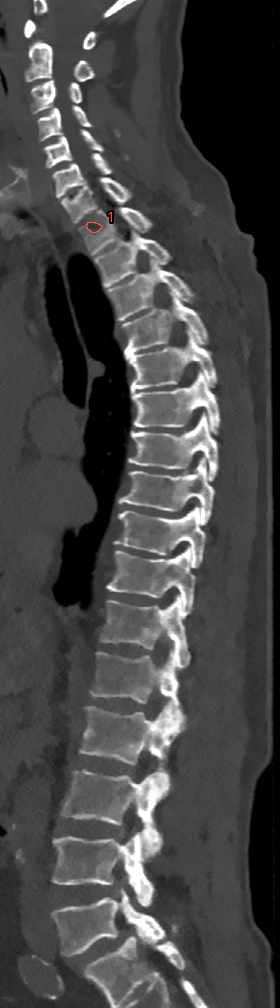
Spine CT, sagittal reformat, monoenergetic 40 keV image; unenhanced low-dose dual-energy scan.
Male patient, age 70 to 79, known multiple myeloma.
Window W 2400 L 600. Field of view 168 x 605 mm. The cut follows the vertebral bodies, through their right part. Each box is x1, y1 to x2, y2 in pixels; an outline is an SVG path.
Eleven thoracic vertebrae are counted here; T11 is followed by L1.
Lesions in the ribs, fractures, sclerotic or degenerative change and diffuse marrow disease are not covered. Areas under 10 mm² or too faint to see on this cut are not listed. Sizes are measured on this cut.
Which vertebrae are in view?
The image shows C1 to L5.
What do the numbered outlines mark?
1. Osteolytic lesion, 9 x 5 mm, at x1=87 y1=223 x2=101 y2=231.